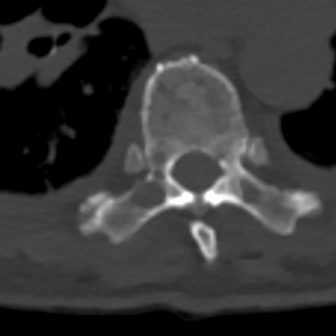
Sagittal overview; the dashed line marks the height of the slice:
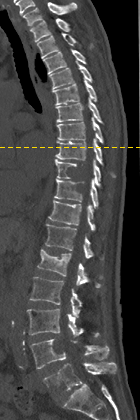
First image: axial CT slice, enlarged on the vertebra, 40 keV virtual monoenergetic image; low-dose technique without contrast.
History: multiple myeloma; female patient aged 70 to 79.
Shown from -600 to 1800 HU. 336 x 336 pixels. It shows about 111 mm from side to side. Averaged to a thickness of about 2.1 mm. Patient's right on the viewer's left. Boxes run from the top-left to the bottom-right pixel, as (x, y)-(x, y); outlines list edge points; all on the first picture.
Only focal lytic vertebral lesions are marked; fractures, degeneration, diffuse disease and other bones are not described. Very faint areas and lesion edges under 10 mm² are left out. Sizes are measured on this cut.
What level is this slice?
Levels in the slice: T7 and T8.
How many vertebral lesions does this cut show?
Two osteolytic lesions.
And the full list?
- Osteolytic lesion, 4 x 3 mm, at (154, 153)-(165, 163).
- Osteolytic lesion, 6 x 3 mm, at (157, 83)-(172, 93).